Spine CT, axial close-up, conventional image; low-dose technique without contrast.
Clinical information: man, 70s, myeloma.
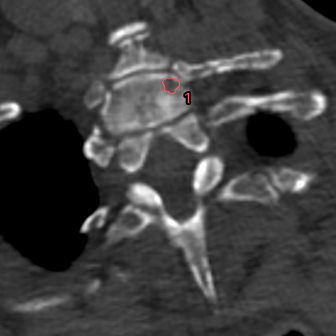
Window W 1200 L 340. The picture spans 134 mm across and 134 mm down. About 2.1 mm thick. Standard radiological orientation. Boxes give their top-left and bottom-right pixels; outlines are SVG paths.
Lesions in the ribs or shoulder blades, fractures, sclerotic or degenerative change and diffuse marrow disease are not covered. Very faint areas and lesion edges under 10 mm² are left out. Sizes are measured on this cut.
Cervical and thoracic spine.
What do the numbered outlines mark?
1. Focal lytic lesion, 6 x 5 mm, at x1=163 y1=79 x2=178 y2=92.